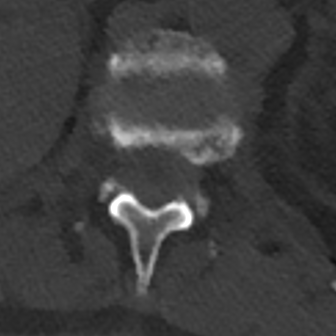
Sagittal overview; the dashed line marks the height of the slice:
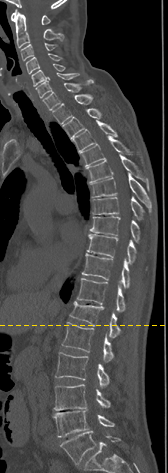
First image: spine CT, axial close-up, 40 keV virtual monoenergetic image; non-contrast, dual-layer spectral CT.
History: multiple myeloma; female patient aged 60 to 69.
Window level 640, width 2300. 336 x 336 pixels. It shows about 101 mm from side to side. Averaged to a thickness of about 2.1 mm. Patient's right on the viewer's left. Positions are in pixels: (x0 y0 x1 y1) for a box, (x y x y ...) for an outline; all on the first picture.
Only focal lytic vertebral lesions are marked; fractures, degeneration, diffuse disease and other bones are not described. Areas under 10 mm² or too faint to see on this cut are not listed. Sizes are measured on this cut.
Levels in the slice: T12 and L1.
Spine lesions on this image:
No focal lytic lesion is marked on this image.